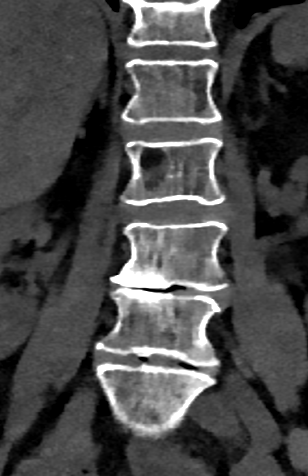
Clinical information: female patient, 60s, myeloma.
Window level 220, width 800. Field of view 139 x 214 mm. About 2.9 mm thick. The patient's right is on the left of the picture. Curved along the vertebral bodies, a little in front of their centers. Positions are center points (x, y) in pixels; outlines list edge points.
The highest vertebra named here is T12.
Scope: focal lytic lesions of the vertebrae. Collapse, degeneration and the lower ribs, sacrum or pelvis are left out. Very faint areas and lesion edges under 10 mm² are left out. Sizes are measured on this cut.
Coronal reconstruction of a spine CT, 40 keV virtual monoenergetic image; low-dose technique without contrast.
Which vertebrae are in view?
Vertebrae in view: T12 to L5.
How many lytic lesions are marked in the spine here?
Six lytic lesions.
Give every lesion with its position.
Lytic lesion, 18 by 11 mm, outline (201, 72) (204, 72) (204, 78) (206, 80) (206, 104) (201, 112) (197, 112) (194, 109) (196, 106) (196, 95) (190, 88) (184, 88) (182, 84) (190, 83) (199, 78).
Lytic lesion, 20 by 16 mm, at center (158, 168).
Lytic lesion, 9 by 4 mm, seen as 2 separate areas, of which the first was measured, center (193, 189) and center (186, 171).
Lytic lesion, 7 by 4 mm, at center (169, 336).
Lytic lesion, 7 by 6 mm, at center (122, 392).
Lytic lesion, 7 by 5 mm, at center (152, 417).